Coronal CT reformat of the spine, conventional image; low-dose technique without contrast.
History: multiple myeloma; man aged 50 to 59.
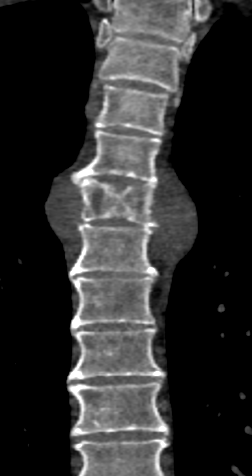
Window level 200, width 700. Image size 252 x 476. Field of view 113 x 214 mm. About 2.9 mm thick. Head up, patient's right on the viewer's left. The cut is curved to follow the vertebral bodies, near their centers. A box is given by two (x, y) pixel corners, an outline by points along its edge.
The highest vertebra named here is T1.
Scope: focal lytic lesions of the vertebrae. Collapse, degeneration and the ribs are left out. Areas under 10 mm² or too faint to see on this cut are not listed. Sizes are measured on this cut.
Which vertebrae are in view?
Levels shown: T1 to T10.
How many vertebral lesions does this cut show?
Four focal osteolytic lesions.
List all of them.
Focal osteolytic lesion, 8 x 6 mm, at (160, 4)-(176, 17).
Focal osteolytic lesion, 6 x 6 mm, at (160, 69)-(172, 82).
Focal osteolytic lesion, 8 x 3 mm, at (110, 92)-(117, 108).
Focal osteolytic lesion, 8 x 5 mm, at (82, 391)-(100, 402).